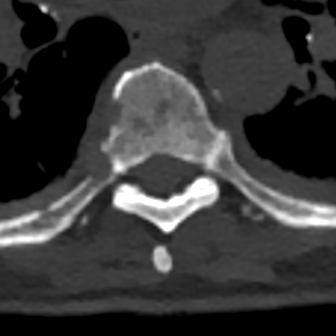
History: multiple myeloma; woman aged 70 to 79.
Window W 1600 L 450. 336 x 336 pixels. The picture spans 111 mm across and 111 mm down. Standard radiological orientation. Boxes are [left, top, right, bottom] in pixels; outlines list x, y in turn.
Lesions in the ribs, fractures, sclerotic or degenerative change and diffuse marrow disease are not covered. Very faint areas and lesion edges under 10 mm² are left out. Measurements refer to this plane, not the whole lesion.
Transverse CT image centered on the spine, monoenergetic 40 keV image; low-dose technique without contrast.
Region: thoracic spine.
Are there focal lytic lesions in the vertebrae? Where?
7 x 2 mm focal osteolytic lesion, at [113, 101, 120, 121]. 5 x 3 mm focal osteolytic lesion, at [157, 101, 168, 115].
Summary: two focal osteolytic lesions.